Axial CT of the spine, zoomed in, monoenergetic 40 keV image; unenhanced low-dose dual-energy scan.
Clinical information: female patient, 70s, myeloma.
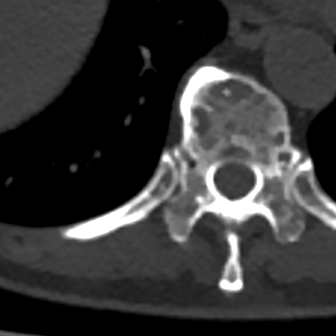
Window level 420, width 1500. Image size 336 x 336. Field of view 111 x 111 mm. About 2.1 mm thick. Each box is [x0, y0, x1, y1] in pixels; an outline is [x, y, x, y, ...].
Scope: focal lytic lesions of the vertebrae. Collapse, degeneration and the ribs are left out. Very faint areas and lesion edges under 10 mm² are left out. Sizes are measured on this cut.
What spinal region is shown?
Region: thoracic spine.
Levels in the slice: T9 and T10.
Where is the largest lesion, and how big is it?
16 x 9 mm lytic lesion, in 3 parts (size of the first), [207, 79, 251, 110], [193, 108, 215, 149] and [223, 147, 248, 158].
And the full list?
- 16 x 9 mm lytic lesion, in 3 parts (size of the first), [207, 79, 251, 110], [193, 108, 215, 149] and [223, 147, 248, 158].
- 4 x 3 mm lytic lesion, at [274, 132, 283, 143].
- 4 x 3 mm lytic lesion, at [278, 153, 289, 161].